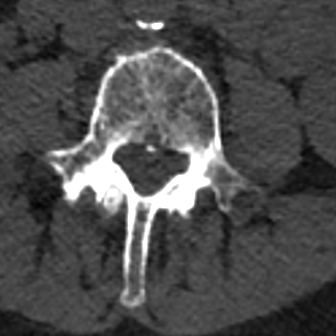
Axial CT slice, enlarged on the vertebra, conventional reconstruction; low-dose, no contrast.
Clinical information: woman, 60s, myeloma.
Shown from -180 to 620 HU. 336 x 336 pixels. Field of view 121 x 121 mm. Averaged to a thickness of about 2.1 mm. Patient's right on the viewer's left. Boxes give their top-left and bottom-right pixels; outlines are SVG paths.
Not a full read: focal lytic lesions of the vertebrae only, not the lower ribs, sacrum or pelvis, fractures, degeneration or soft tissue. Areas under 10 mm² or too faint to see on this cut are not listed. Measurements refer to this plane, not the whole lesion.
Lumbar spine.
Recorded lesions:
Focal osteolytic lesion, 15 x 6 mm, in 2 parts (size of the first), x1=169 y1=80 x2=184 y2=120 and outline M188 110H199L211 119L212 131L208 136L199 130V122L187 113Z.
In all, one focal osteolytic lesion on this image.